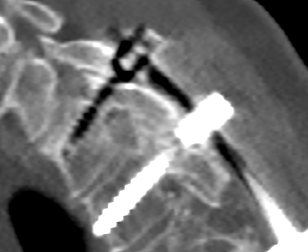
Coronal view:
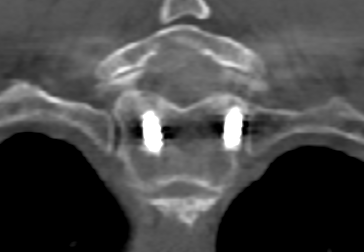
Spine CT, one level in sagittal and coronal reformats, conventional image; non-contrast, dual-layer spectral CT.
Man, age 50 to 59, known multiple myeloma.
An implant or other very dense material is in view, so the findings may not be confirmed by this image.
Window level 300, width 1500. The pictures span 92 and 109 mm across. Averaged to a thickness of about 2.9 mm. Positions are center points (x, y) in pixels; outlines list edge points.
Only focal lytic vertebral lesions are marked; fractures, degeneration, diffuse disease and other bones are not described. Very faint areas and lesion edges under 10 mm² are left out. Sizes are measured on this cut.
Region: cervical and thoracic spine.
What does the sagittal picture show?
[{"label": "lytic lesion", "size": "6 x 4 mm", "location": "center (27, 82)"},
{"label": "lytic lesion", "size": "7 x 5 mm", "location": "center (78, 167)"}]
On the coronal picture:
[{"label": "lytic lesion", "size": "11 x 8 mm", "location": "center (148, 166)"},
{"label": "lytic lesion", "size": "8 x 6 mm", "location": "center (218, 163)"}]
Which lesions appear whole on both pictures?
Sagittal center (78, 167) matches coronal center (218, 163).